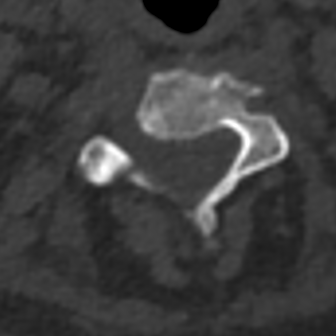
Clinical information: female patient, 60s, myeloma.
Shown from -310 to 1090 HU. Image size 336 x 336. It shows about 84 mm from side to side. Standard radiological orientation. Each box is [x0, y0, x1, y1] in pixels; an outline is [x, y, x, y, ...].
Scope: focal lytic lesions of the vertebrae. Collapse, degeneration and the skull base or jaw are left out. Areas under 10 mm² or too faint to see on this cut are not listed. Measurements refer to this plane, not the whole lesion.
Axial CT of the spine, zoomed in, conventional image; non-contrast, dual-layer spectral CT.
Region: cervical spine.
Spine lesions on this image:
No lytic lesion is recorded on this cut.